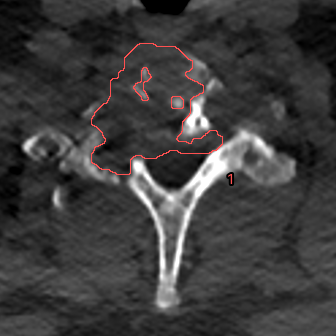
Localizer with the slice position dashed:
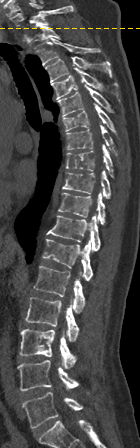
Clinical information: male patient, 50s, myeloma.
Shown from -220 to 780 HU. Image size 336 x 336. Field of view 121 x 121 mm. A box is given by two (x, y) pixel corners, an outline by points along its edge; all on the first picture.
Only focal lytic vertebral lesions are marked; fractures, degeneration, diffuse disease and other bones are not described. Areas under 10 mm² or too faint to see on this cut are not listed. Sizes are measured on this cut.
First image: axial CT slice, enlarged on the vertebra, standard (polyenergetic) image; low-dose technique without contrast.
Levels in the slice: C6, C7 and T1.
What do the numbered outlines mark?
1. 5.1 x 4.4 cm osteolytic lesion, outline (140, 44) (177, 49) (191, 61) (184, 75) (202, 86) (189, 99) (175, 139) (191, 144) (215, 131) (221, 143) (208, 152) (135, 154) (129, 172) (117, 173) (92, 161) (95, 148) (106, 141) (92, 119) (108, 102) (111, 81) (124, 70) (125, 58).